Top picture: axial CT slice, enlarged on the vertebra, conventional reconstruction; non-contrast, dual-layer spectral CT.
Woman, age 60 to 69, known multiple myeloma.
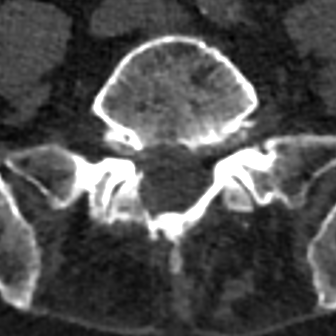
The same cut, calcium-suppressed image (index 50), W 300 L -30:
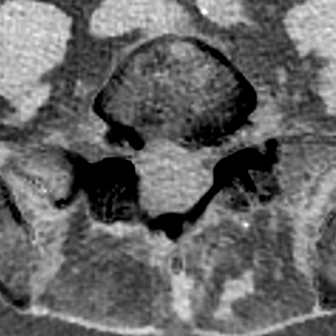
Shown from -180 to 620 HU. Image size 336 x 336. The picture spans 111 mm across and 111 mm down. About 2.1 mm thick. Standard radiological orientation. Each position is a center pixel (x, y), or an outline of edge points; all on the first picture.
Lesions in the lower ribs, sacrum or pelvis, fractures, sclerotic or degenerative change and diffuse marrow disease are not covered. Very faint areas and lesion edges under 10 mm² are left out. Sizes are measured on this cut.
Region: lumbar spine.
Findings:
9 by 5 mm focal osteolytic lesion, at center (182, 50).
9 by 6 mm focal osteolytic lesion, at center (202, 75).